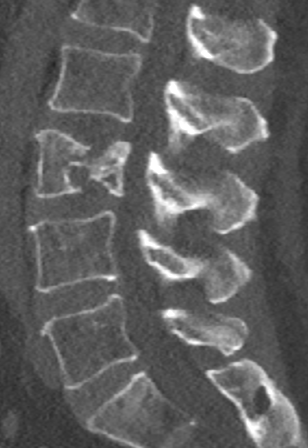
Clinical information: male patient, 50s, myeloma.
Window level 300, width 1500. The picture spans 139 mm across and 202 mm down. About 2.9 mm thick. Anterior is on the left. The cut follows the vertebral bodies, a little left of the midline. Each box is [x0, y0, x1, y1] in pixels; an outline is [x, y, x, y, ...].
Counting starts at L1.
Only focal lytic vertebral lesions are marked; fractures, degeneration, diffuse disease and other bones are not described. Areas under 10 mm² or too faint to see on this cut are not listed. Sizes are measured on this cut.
Sagittal reconstruction of a spine CT, standard (polyenergetic) image; non-contrast, dual-layer spectral CT.
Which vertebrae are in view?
Levels shown: L1 to L5.
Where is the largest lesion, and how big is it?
16 x 9 mm focal lytic lesion, in 2 parts (size of the first), [71, 167, 102, 190] and [88, 146, 104, 158]; about 60 HU inside.
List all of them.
16 x 9 mm focal lytic lesion, in 2 parts (size of the first), [71, 167, 102, 190] and [88, 146, 104, 158]; about 60 HU inside.
5 x 3 mm focal lytic lesion, at [106, 174, 115, 181].
8 x 6 mm focal lytic lesion, at [95, 254, 111, 270].